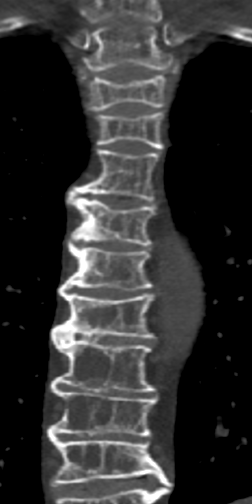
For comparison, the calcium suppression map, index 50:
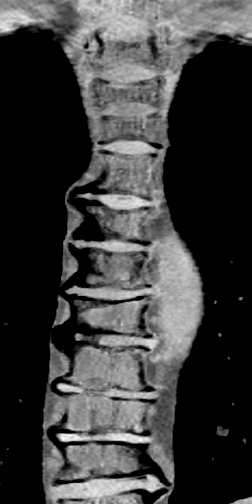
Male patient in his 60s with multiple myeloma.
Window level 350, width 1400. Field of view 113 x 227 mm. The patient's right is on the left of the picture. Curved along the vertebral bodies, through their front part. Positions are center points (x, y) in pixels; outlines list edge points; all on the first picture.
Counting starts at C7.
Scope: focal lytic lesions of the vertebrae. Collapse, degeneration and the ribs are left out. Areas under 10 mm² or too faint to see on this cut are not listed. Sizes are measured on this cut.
First image: spine CT, coronal reformat, conventional image; non-contrast, dual-layer spectral CT.
Vertebrae in view: C7 to T11.
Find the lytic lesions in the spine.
Partly shown focal lytic lesion, at center (106, 4). Focal lytic lesion, 8 by 4 mm, at center (111, 35). Focal lytic lesion, 11 by 5 mm, at center (142, 44). 5 by 3 mm focal lytic lesion, at center (103, 90). 5 by 4 mm focal lytic lesion, at center (150, 89). Focal lytic lesion, 8 by 3 mm, in 2 parts (size of the first), center (150, 131) and center (112, 128). 6 by 4 mm focal lytic lesion, in 2 parts (size of the first), center (131, 180) and center (143, 172). 9 by 6 mm focal lytic lesion, in 2 parts (size of the first), center (135, 228) and center (117, 223). 8 by 6 mm focal lytic lesion, at center (121, 273). Focal lytic lesion, 16 by 10 mm, in 2 parts (size of the first), center (99, 316) and center (130, 313). Focal lytic lesion, 31 by 16 mm, outline (85, 348) (98, 350) (109, 358) (109, 363) (113, 366) (120, 362) (130, 369) (132, 365) (137, 364) (137, 387) (128, 386) (124, 379) (114, 381) (111, 373) (105, 379) (100, 376) (89, 377) (86, 380) (77, 379) (73, 375) (75, 359) (81, 355). 22 by 15 mm focal lytic lesion, in 2 parts (size of the first), center (87, 412) and center (130, 412). 15 by 11 mm focal lytic lesion, in 2 parts (size of the first), center (84, 458) and outline (109, 447) (115, 448) (113, 456) (115, 460) (118, 460) (121, 456) (126, 457) (128, 462) (134, 462) (133, 467) (129, 471) (115, 468) (108, 473) (105, 463) (106, 449). Partly shown focal lytic lesion, at center (125, 499).
Summary: 14 focal lytic lesions.